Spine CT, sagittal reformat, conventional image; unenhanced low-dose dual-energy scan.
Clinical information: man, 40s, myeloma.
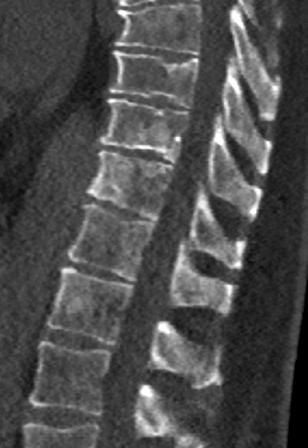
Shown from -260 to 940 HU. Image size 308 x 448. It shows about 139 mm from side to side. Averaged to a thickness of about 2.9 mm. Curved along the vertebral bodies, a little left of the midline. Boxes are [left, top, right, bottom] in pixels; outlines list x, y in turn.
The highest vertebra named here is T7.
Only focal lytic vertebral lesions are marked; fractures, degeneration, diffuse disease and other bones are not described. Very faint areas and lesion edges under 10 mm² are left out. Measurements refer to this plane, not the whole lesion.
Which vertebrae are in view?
The image shows T7 to L3.
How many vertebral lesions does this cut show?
One lytic lesion.
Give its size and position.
- 8 mm lytic lesion, at [107, 299, 120, 315].